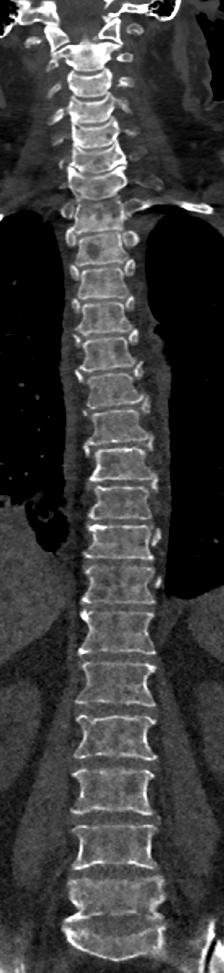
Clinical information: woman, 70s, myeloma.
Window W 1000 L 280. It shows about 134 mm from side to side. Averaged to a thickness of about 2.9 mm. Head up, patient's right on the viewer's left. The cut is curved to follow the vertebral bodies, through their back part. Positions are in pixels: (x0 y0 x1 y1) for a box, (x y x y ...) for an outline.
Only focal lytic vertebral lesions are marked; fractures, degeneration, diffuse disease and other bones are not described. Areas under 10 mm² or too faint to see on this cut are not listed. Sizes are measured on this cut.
Spine CT, coronal reformat, conventional image; low-dose technique without contrast.
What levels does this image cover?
Vertebrae in view: C1 to L5.
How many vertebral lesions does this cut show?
Twelve focal lytic lesions.
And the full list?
- Focal lytic lesion, 10 mm, at (87 243 99 258); mean about 70 HU.
- Focal lytic lesion, 11 mm, at (86 273 103 283); mean about 160 HU.
- Focal lytic lesion, 5 mm, at (91 317 97 323).
- Focal lytic lesion, 5 mm, at (92 351 98 357).
- Focal lytic lesion, 8 mm, at (114 345 123 357).
- Focal lytic lesion, 12 mm, at (103 453 119 470); mean about 70 HU.
- Focal lytic lesion, 4 mm, at (95 510 99 515).
- Focal lytic lesion, 10 mm, at (95 577 110 587); mean about 30 HU.
- Focal lytic lesion, 8 mm, at (131 620 142 631).
- Focal lytic lesion, 11 mm, at (87 737 95 754); mean about 60 HU.
- Focal lytic lesion, 9 mm, at (124 781 138 794); mean about 40 HU.
- Focal lytic lesion, 9 mm, at (141 882 155 896); mean about 100 HU.